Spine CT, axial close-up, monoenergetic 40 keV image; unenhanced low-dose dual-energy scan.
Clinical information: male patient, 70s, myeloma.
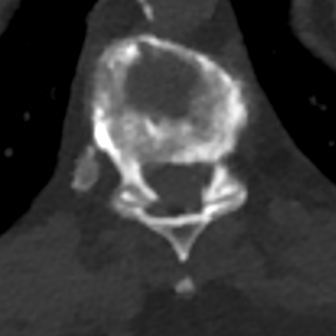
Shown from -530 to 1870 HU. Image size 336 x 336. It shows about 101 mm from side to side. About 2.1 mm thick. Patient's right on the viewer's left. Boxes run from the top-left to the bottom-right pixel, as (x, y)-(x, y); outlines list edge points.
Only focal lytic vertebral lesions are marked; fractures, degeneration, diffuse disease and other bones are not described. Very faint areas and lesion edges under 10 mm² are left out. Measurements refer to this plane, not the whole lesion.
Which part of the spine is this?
Thoracic spine.
Vertebra: (92, 35)-(246, 204).
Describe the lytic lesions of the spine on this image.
24 x 19 mm focal osteolytic lesion, outline (144, 47) (154, 58) (171, 52) (194, 69) (197, 86) (184, 115) (172, 116) (152, 107) (135, 109) (128, 102) (127, 72) (140, 62).